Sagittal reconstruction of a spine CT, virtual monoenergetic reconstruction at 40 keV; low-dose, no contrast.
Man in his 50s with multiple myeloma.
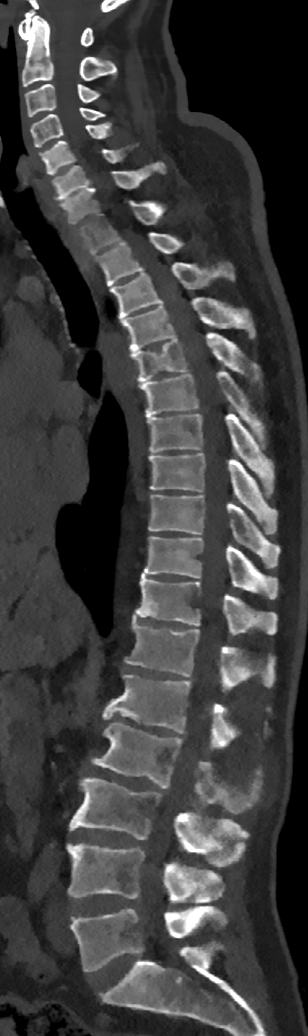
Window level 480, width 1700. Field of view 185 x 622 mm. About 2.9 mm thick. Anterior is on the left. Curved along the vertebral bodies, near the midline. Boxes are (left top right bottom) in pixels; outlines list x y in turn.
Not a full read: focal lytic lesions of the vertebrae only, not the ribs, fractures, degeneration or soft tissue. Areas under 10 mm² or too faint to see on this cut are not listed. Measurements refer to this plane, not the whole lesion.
Levels shown: C1 to L5.
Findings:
1.2 x 0.4 cm osteolytic lesion, in 2 parts (size of the first), (85 228 96 244) and (98 217 107 225). Osteolytic lesion, 1.0 x 0.4 cm, at (143 358 151 374). 0.9 x 0.6 cm osteolytic lesion, at (169 345 179 359). 1.1 x 0.5 cm osteolytic lesion, at (184 419 197 435). Osteolytic lesion, 1.1 x 0.6 cm, at (232 515 244 530). Osteolytic lesion, 1.1 x 0.8 cm, at (117 870 130 888).
Total: six osteolytic lesions.